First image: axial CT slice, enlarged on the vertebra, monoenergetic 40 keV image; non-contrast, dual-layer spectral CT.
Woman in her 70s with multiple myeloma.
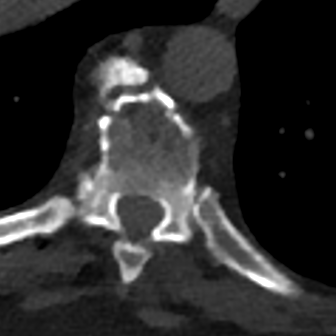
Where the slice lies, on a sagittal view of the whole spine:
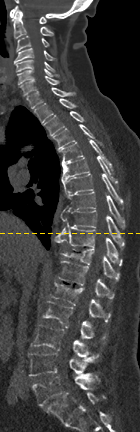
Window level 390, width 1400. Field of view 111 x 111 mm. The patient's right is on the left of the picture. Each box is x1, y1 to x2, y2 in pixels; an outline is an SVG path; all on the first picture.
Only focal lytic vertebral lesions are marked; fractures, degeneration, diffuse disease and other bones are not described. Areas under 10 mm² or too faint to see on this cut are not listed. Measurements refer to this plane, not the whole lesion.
The slice cuts parts of T9 and T10.
T10 lies at x1=77 y1=57 x2=201 y2=240.
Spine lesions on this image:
[{"label": "lytic lesion", "size": "21 x 11 mm", "location": "outline M133 102L151 105L154 109L158 106L167 120V125L170 128L179 129L178 137L173 140L169 149L162 147L165 140L163 130L159 131L158 138L154 142L149 141L150 129L146 126L141 111L133 117L121 115L124 107Z"}]